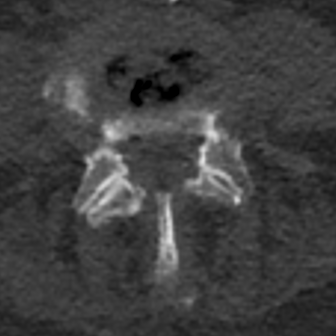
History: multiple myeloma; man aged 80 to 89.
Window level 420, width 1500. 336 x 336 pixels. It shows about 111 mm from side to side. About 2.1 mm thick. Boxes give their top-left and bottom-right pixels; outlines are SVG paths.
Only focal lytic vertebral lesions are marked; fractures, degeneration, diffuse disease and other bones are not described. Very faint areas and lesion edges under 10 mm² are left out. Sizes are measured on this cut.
Spine CT, axial close-up, conventional reconstruction; non-contrast, dual-layer spectral CT.
Lumbar spine.
Findings:
No lytic lesion was outlined on this cut.